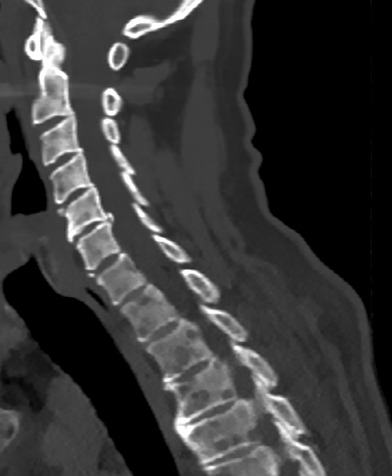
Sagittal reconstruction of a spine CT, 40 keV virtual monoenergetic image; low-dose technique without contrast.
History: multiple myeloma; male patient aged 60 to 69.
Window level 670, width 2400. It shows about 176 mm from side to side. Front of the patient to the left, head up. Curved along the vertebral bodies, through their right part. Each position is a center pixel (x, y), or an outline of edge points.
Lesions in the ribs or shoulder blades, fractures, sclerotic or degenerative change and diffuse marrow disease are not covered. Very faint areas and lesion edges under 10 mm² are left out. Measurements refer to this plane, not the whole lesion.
Levels shown: C1 to T5.
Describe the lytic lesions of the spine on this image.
| Label | Size on this cut | Position |
|---|---|---|
| focal lytic lesion | 5 x 3 mm | center (143, 301) |
| focal lytic lesion | 9 x 4 mm | center (144, 327) |
| focal lytic lesion | 13 x 8 mm | outline (178, 346) (190, 347) (195, 352) (190, 353) (186, 364) (182, 366) (180, 371) (175, 372) (173, 367) (179, 364) (175, 360) (178, 356) (175, 349) |
| focal lytic lesion | 5 x 3 mm | center (190, 333) |
| focal lytic lesion | 5 x 4 mm | center (183, 390) |
| focal lytic lesion | 10 x 8 mm | center (200, 399) |
| focal lytic lesion | 5 x 4 mm | center (227, 394) |
| focal lytic lesion | 6 x 5 mm | center (221, 445) |
| focal lytic lesion | 5 x 4 mm | center (236, 438) |
| focal lytic lesion | 8 x 5 mm | center (254, 435) |
| focal lytic lesion | partly visible | center (223, 471) |